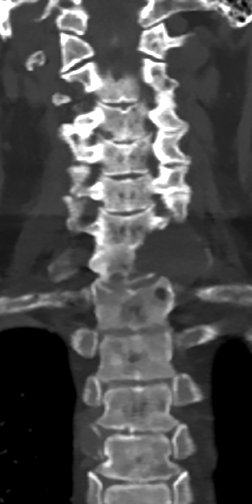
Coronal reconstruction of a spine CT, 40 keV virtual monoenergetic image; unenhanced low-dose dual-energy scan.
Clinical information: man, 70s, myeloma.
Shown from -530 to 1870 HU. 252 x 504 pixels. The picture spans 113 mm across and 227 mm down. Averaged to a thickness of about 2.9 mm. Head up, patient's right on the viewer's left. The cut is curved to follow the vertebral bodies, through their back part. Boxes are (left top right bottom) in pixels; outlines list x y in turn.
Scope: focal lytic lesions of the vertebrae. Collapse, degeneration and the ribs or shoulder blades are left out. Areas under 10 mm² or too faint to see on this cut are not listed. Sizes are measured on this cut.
Levels shown: C1 to T5.
Lesions:
Osteolytic lesion, 6 x 4 mm, at (111 273 123 281). Osteolytic lesion, 23 x 16 mm, outline (147 236 158 236 156 241 159 253 156 256 156 262 164 271 166 271 166 275 157 275 155 272 148 272 141 273 135 277 130 277 130 274 135 272 135 259 138 256 137 250 143 245 144 239). 9 x 4 mm osteolytic lesion, at (129 306 145 320). 6 x 5 mm osteolytic lesion, at (154 288 166 299). 4 x 3 mm osteolytic lesion, at (129 354 138 361). Osteolytic lesion, 7 x 4 mm, at (134 401 147 411).
Total: six osteolytic lesions. The largest measures 23 x 16 mm.